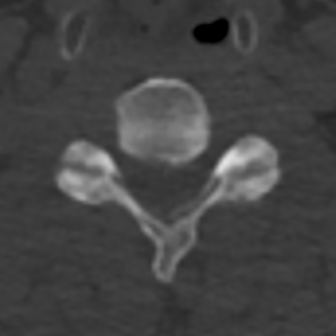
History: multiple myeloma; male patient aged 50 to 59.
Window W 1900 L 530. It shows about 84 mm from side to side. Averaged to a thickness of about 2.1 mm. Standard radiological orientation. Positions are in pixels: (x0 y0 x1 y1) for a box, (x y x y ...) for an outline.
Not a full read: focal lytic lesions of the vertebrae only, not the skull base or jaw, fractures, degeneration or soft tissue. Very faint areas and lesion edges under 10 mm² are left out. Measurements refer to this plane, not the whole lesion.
Transverse CT image centered on the spine, conventional image; non-contrast, dual-layer spectral CT.
Region: cervical spine.
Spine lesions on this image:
No focal lytic lesion is marked on this image.